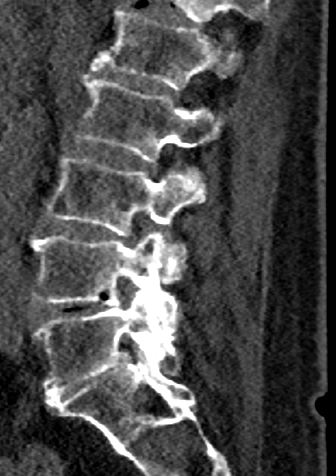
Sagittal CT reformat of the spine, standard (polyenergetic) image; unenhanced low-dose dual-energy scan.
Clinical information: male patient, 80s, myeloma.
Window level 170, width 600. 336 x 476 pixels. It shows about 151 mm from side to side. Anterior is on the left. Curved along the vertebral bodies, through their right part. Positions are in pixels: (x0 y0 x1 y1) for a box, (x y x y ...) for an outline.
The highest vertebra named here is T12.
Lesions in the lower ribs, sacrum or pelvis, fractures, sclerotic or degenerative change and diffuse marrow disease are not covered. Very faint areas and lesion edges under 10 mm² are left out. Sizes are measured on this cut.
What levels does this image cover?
The image shows T12 to L5.
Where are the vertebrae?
T12: (172 0 269 22); L1: (92 11 241 89); L2: (77 80 220 161); L3: (48 158 204 283); L4: (32 232 178 337); L5: (34 291 178 393)
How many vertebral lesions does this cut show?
Five lytic lesions.
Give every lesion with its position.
- Lytic lesion, 21 mm, outline (163 34 169 34 176 37 182 45 162 53 155 63 157 70 153 73 148 73 145 70 145 65 151 59 151 50 159 42 160 37); mean about 0 HU.
- Lytic lesion, 9 mm, at (153 114 165 133); mean about 0 HU.
- Lytic lesion, 8 mm, at (53 196 65 213).
- Lytic lesion, 18 mm, outline (91 170 97 172 98 176 91 181 83 181 85 188 89 191 89 202 85 206 79 208 79 203 73 196 72 191 73 184 77 181 77 171 84 174); mean about 0 HU.
- Lytic lesion, 7 mm, at (75 341 85 355).